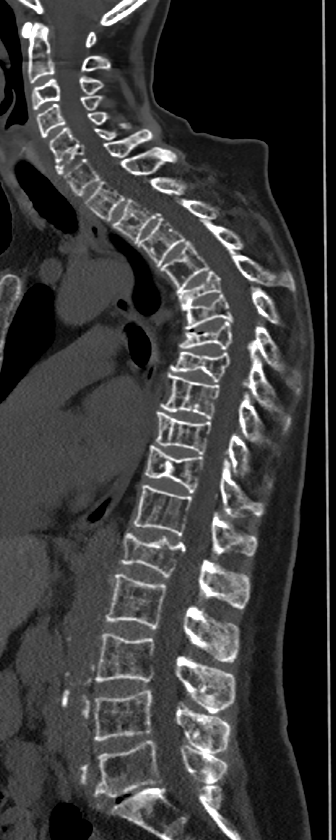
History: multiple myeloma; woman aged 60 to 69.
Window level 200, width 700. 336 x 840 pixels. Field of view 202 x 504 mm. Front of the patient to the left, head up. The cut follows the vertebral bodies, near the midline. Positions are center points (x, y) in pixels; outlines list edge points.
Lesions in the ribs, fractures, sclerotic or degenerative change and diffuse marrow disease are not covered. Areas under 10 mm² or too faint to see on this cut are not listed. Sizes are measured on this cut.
Spine CT, sagittal reformat, monoenergetic 80 keV image; low-dose, no contrast.
Vertebrae in view: C1 to L5.
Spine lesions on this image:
10 mm focal lytic lesion, in 2 parts (size of the first), center (40, 47) and center (39, 61).
10 mm focal lytic lesion, at center (48, 91).
11 mm focal lytic lesion, at center (86, 172).
10 mm focal lytic lesion, at center (131, 222).
13 mm focal lytic lesion, in 2 parts (size of the first), center (155, 247) and center (164, 227).
15 mm focal lytic lesion, in 2 parts (size of the first), center (180, 273) and center (196, 261).
7 mm focal lytic lesion, in 2 parts (size of the first), center (196, 314) and center (221, 310).
8 mm focal lytic lesion, at center (222, 337).
11 mm focal lytic lesion, at center (218, 365).
9 mm focal lytic lesion, in 3 parts (size of the first), center (195, 392), center (179, 385) and center (178, 402).
8 mm focal lytic lesion, in 3 parts (size of the first), center (187, 439), center (203, 434) and center (164, 436).
9 mm focal lytic lesion, in 2 parts (size of the first), center (177, 469) and center (158, 465).
20 mm focal lytic lesion, in 3 parts (size of the first), center (150, 507), center (162, 511) and center (184, 503).
5 mm focal lytic lesion, at center (130, 546).
22 mm focal lytic lesion, in 3 parts (size of the first), outline (152, 591) (161, 591) (161, 594) (157, 601) (157, 609) (153, 615) (155, 619) (152, 622) (148, 622) (148, 614) (146, 612) (143, 612) (139, 617) (136, 617) (135, 615) (140, 606) (145, 606) (148, 609) (149, 608) (149, 603) (151, 600) (147, 596), center (138, 592) and center (121, 596).
13 mm focal lytic lesion, in 3 parts (size of the first), center (111, 647), center (125, 667) and center (109, 672).
20 mm focal lytic lesion, in 4 parts (size of the first), center (108, 716), center (137, 715), center (126, 724) and center (121, 706).
17 mm focal lytic lesion, at center (117, 767).
17 mm focal lytic lesion, at center (145, 759).
12 mm focal lytic lesion, at center (193, 766).